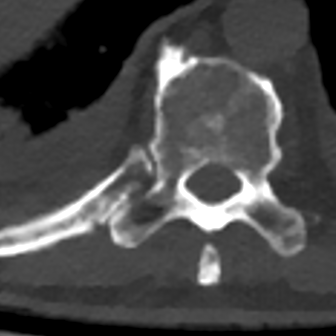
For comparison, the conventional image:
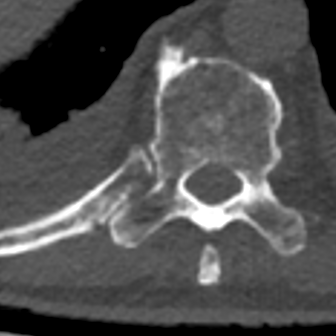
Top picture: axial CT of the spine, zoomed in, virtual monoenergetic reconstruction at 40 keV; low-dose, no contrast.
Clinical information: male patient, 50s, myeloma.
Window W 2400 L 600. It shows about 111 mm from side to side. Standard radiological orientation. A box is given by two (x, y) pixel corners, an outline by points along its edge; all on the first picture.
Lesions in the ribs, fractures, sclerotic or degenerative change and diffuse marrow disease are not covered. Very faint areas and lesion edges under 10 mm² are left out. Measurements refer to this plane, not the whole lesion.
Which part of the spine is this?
The slice lies in the thoracic spine.
Levels in the slice: T9 and T10.
T10 lies at (111, 46)-(306, 253).
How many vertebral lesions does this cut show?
One osteolytic lesion.
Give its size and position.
Osteolytic lesion, 33 mm, seen as 3 separate areas, of which the first was measured, outline (200, 63) (220, 66) (240, 77) (239, 85) (221, 111) (206, 111) (185, 125) (187, 138) (193, 138) (198, 125) (204, 124) (219, 136) (219, 143) (215, 148) (199, 149) (179, 140) (170, 146) (166, 139) (163, 99) (177, 93) (172, 85) (175, 78) (185, 77), outline (253, 93) (266, 98) (263, 122) (269, 139) (268, 162) (255, 172) (238, 165) (238, 160) (226, 150) (226, 136) (223, 132) (223, 126) (232, 113) (239, 107) (249, 107) (249, 97) and outline (167, 150) (178, 150) (182, 154) (182, 168) (176, 177) (172, 177) (171, 171) (163, 162).